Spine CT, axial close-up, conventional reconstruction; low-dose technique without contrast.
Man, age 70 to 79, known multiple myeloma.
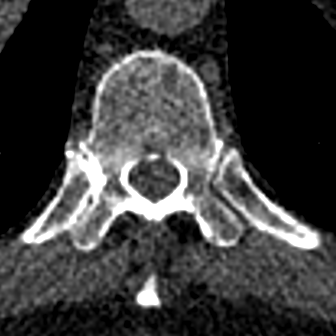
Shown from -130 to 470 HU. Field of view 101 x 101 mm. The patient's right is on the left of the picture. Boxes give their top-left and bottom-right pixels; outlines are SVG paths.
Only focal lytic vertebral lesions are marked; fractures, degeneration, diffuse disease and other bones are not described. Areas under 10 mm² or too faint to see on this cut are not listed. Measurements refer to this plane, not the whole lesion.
Region: thoracic spine.
Levels in the slice: T10 and T11.
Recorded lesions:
Focal osteolytic lesion, 8 x 5 mm, at x1=161 y1=64 x2=176 y2=89. 5 x 3 mm focal osteolytic lesion, at x1=200 y1=129 x2=209 y2=144.
Total: two focal osteolytic lesions. The largest measures 8 x 5 mm.